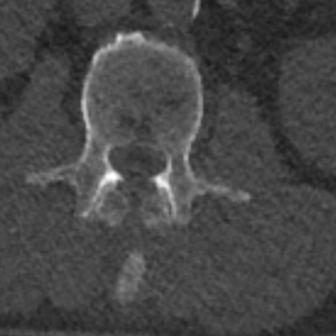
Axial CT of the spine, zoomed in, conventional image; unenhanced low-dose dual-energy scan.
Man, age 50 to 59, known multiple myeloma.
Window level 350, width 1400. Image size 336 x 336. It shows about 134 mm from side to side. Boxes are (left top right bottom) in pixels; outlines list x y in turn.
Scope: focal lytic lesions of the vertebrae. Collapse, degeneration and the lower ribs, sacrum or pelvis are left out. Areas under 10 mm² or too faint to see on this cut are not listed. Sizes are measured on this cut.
The slice lies in the lumbar spine.
The slice cuts parts of L2 and L3.
L3 lies at (27 32 248 223).
Findings:
- 9 x 5 mm focal osteolytic lesion, at (167 93 185 108).